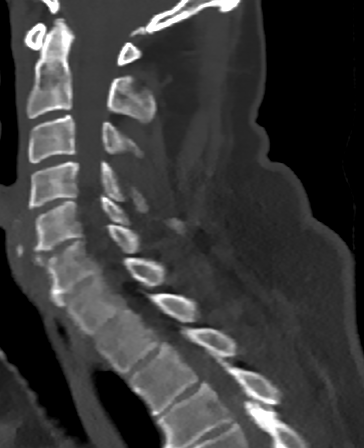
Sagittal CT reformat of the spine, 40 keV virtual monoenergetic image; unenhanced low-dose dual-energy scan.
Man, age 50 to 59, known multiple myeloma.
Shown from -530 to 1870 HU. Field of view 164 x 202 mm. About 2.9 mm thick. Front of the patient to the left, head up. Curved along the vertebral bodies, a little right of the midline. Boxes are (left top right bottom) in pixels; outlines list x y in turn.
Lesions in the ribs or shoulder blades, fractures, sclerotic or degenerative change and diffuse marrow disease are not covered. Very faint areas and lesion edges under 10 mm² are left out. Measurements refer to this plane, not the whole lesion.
Levels shown: C1 to T4.
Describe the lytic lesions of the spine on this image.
0.4 x 0.3 cm lytic lesion, at (208 400 216 407).
In all, one lytic lesion on this image.